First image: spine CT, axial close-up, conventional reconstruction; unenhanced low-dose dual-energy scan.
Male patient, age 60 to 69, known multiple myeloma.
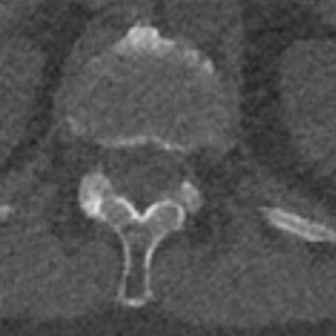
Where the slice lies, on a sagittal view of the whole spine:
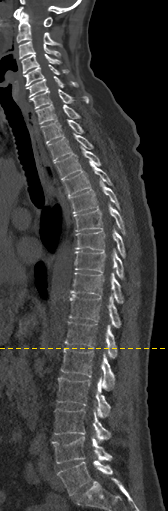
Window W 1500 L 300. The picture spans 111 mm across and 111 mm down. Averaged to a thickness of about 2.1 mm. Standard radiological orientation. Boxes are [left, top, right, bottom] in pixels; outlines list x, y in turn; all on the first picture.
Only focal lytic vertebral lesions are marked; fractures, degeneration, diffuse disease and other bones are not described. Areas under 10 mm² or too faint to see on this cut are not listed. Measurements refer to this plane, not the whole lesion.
Levels in the slice: T12 and L1.
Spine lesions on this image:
[{"label": "lytic lesion", "size": "1.2 x 0.5 cm", "location": "outline [136, 262, 139, 263, 142, 280, 139, 284, 139, 294, 129, 297, 126, 294, 126, 277]"}]